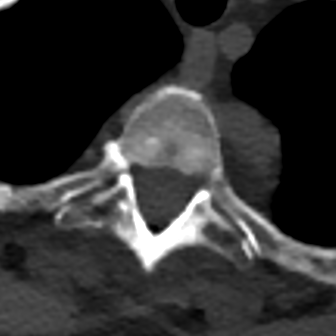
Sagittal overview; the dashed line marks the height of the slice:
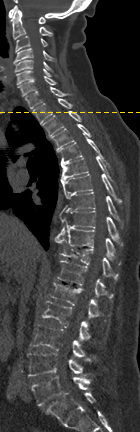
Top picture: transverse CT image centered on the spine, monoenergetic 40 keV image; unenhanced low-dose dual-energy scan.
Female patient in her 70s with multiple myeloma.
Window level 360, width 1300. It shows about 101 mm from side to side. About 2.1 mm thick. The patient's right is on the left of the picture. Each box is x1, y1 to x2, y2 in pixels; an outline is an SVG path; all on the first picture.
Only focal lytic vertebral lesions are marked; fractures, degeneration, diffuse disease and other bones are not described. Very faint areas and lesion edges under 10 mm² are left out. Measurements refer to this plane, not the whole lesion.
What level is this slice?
Levels in the slice: T2 and T3.
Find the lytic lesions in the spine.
No lytic lesion is recorded on this cut.